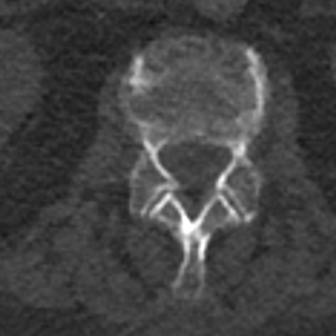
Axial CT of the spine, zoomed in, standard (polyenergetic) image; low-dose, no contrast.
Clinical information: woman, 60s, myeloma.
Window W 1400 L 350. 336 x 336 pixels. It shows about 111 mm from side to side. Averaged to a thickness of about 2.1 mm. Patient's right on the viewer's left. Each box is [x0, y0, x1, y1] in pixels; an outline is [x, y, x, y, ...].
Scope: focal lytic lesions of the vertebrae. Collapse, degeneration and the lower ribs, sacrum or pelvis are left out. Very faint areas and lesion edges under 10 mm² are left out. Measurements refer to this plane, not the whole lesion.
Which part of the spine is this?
The slice lies in the lumbar spine.
The slice cuts parts of L1 and L2.
The vertebra's cross-section is at [124, 38, 266, 220].
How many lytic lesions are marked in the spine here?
No lytic lesion was outlined on this cut.